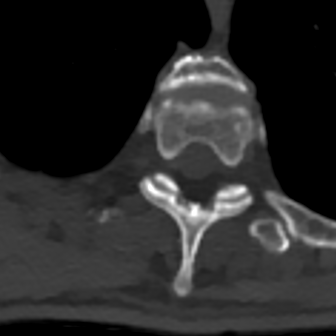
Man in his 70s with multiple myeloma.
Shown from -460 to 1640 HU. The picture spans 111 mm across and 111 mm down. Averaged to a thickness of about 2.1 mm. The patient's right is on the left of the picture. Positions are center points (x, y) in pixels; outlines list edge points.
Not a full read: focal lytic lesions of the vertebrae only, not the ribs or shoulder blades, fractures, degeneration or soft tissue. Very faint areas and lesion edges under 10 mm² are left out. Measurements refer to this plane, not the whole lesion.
Spine CT, axial close-up, virtual monoenergetic reconstruction at 40 keV; non-contrast, dual-layer spectral CT.
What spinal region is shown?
The slice lies in the thoracic spine.
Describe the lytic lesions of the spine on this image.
No focal lytic lesion is marked on this image.